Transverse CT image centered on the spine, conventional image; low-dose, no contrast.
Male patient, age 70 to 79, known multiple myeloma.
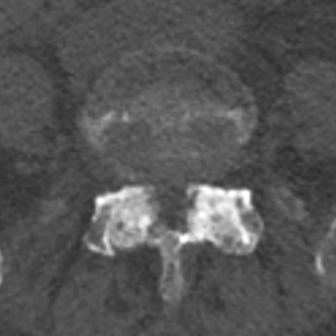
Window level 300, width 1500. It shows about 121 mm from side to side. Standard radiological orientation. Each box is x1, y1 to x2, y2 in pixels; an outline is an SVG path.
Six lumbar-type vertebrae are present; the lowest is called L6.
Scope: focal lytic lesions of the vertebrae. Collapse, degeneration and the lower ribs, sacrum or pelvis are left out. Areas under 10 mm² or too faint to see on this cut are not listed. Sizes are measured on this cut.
Region: lumbar spine.
Recorded lesions:
1.2 x 0.9 cm lytic lesion, outline M148 62L154 64L156 68L154 75L157 78L147 87L140 86L134 81L124 80L129 68L134 73L140 74L145 80L152 79L154 76L147 71L144 65Z; attenuation near 0 HU.
Summary: one lytic lesion.